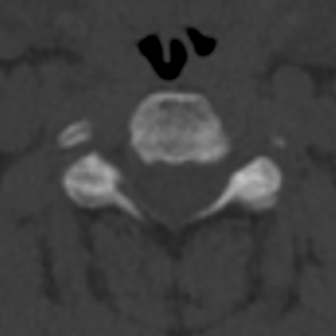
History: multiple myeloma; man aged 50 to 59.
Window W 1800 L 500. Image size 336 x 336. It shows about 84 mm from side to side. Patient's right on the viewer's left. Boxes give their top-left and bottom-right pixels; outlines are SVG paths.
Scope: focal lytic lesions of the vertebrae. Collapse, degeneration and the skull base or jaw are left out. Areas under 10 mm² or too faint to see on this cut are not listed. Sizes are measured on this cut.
Axial CT slice, enlarged on the vertebra, standard (polyenergetic) image; non-contrast, dual-layer spectral CT.
The slice lies in the cervical spine.
Levels in the slice: C3 and C4.
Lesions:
No lytic lesion was outlined on this cut.